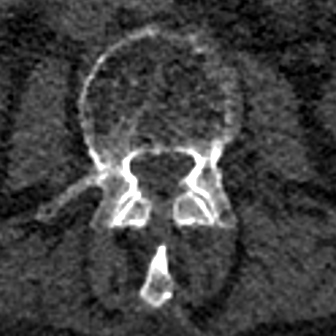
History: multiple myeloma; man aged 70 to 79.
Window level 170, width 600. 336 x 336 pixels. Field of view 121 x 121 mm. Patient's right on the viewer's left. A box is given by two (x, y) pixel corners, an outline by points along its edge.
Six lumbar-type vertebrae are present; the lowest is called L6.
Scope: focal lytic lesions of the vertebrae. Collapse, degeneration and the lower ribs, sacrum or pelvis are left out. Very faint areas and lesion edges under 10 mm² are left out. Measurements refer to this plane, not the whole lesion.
Spine CT, axial close-up, conventional reconstruction; low-dose, no contrast.
The slice lies in the lumbar spine.
Levels in the slice: L3 and L4.
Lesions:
Lytic lesion, 4.6 x 2.5 cm, seen as 4 separate areas, of which the first was measured, outline (157, 36) (171, 46) (186, 43) (193, 54) (205, 56) (202, 71) (207, 87) (203, 80) (193, 88) (169, 86) (158, 64) (153, 85) (142, 104) (132, 105) (132, 90) (118, 91) (119, 80) (112, 78) (107, 115) (103, 121) (95, 118) (94, 104) (87, 96) (89, 85) (97, 72) (105, 69) (106, 60) (142, 38), (138, 108)-(177, 145), outline (194, 100) (200, 100) (209, 108) (220, 111) (224, 122) (221, 124) (217, 121) (196, 118) (195, 115) (199, 109) (190, 104) and (192, 128)-(209, 137); mean about -20 HU.
Summary: one lytic lesion.